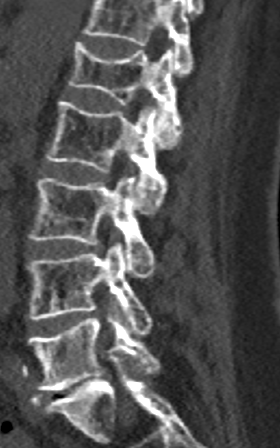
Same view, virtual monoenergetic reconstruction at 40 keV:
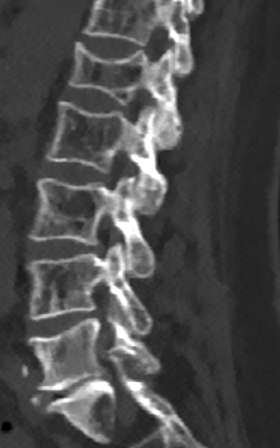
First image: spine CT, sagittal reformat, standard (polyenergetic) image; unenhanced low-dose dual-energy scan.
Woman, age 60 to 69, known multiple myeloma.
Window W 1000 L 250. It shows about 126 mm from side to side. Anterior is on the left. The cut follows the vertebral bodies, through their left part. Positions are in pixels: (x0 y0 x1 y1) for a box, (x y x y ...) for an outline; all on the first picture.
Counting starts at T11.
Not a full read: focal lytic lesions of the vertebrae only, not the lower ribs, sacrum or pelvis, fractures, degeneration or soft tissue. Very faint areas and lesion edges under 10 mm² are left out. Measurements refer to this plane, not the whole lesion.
Levels shown: T11 to L5.
Spine lesions on this image:
[{"label": "lytic lesion", "size": "partly visible", "location": "seen as 3 separate areas, (112 0 122 31), (97 10 107 25) and (123 13 135 33)"},
{"label": "lytic lesion", "size": "10 by 5 mm", "location": "seen as 2 separate areas, of which the first was measured, (91 63 102 83) and (84 59 88 71)"},
{"label": "lytic lesion", "size": "12 by 9 mm", "location": "(116 66 139 85)"},
{"label": "lytic lesion", "size": "30 by 21 mm", "location": "outline (67 110 87 118 93 126 103 123 104 130 110 127 112 117 117 118 120 123 118 137 111 146 104 145 101 151 88 158 62 155 60 153 64 146 60 141 64 130 67 125 72 129 75 127 75 120 67 114)"},
{"label": "lytic lesion", "size": "22 by 13 mm", "location": "seen as 2 separate areas, of which the first was measured, (51 186 96 218) and (49 221 83 234)"},
{"label": "lytic lesion", "size": "28 by 19 mm", "location": "outline (72 262 74 265 72 270 77 274 76 278 82 287 78 288 76 285 71 284 68 286 65 297 60 298 56 285 52 283 48 287 50 292 48 310 39 313 39 302 43 297 43 276 45 274 45 271 41 269 41 265 46 265 50 269 59 265 63 271 66 271 70 268 69 264)"},
{"label": "lytic lesion", "size": "6 by 3 mm", "location": "(58 344 65 355)"}]